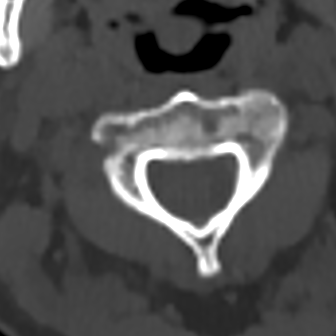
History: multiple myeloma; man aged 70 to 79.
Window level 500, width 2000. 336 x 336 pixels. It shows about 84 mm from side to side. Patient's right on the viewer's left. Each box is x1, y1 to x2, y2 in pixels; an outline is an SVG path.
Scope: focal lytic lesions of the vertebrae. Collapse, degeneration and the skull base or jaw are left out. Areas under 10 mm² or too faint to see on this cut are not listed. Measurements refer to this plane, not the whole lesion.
Axial CT slice, enlarged on the vertebra, 40 keV virtual monoenergetic image; unenhanced low-dose dual-energy scan.
The slice passes through C2.
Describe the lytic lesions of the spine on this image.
No lytic lesion is recorded on this cut.